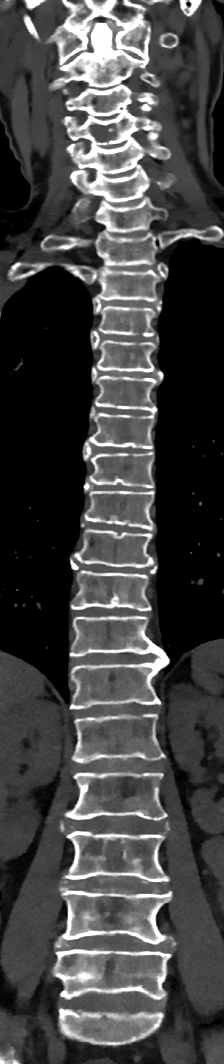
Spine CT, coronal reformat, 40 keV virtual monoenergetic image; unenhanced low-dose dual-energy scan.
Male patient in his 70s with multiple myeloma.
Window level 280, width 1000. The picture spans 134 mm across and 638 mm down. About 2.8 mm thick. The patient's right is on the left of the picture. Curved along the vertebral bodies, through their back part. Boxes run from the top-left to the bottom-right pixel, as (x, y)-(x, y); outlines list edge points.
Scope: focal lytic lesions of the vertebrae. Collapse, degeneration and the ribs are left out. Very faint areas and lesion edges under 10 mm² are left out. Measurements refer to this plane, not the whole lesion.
Levels shown: C1 to L5.
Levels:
C1: (52, 20)-(178, 63)
C2: (49, 23)-(158, 89)
C3: (65, 85)-(158, 116)
C4: (65, 105)-(160, 144)
C5: (68, 132)-(169, 173)
C6: (71, 165)-(173, 201)
C7: (71, 198)-(166, 232)
T1: (96, 231)-(157, 265)
T2: (99, 268)-(158, 301)
T3: (99, 307)-(153, 335)
T4: (98, 340)-(153, 371)
T5: (95, 376)-(155, 410)
T6: (90, 414)-(153, 447)
T7: (90, 453)-(153, 487)
T8: (84, 491)-(153, 528)
T9: (76, 530)-(152, 566)
T10: (71, 571)-(150, 609)
T11: (71, 617)-(166, 657)
T12: (71, 660)-(166, 708)
L1: (73, 714)-(164, 761)
L2: (66, 773)-(166, 819)
L3: (65, 832)-(168, 881)
L4: (62, 891)-(172, 943)
L5: (54, 949)-(169, 998)
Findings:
Focal lytic lesion, 10 x 8 mm, at (92, 97)-(106, 110). Focal lytic lesion, 17 x 11 mm, at (89, 124)-(116, 141). Focal lytic lesion, 14 x 8 mm, at (102, 154)-(124, 167). 11 x 7 mm focal lytic lesion, at (111, 184)-(127, 195). Focal lytic lesion, 9 x 8 mm, at (117, 214)-(130, 226). Focal lytic lesion, 9 x 5 mm, at (121, 789)-(134, 797). Focal lytic lesion, 16 x 8 mm, at (107, 840)-(120, 864).
Summary: seven focal lytic lesions.